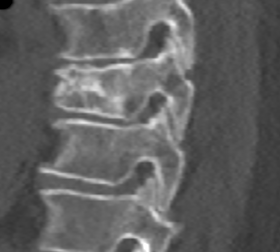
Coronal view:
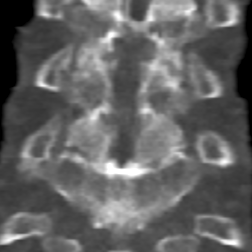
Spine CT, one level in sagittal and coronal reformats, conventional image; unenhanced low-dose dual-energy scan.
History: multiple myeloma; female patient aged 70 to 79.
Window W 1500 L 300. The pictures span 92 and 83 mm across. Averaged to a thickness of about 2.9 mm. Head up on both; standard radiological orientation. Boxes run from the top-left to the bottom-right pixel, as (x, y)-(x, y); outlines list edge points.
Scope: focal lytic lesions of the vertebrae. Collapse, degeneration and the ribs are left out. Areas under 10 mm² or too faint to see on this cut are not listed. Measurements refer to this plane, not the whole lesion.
The pictures show the thoracic spine.
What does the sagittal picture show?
| Label | Size on this cut | Position |
|---|---|---|
| focal osteolytic lesion | 8 x 4 mm | (90, 10)-(104, 31) |
| focal osteolytic lesion | 4 x 3 mm | (104, 75)-(113, 86) |
| focal osteolytic lesion | 5 x 4 mm | (126, 99)-(137, 113) |
| focal osteolytic lesion | 6 x 4 mm | (165, 75)-(178, 90) |
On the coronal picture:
| Label | Size on this cut | Position |
|---|---|---|
| focal osteolytic lesion | 6 x 4 mm | (150, 92)-(168, 104) |
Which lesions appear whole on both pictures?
Sagittal (165, 75)-(178, 90) matches coronal (150, 92)-(168, 104); AP 4 mm, transverse 6 mm, craniocaudal 5 mm.